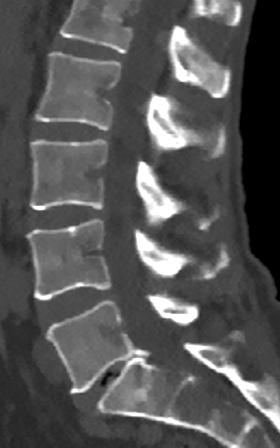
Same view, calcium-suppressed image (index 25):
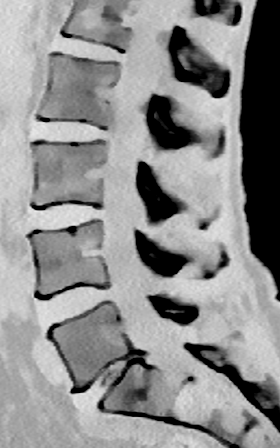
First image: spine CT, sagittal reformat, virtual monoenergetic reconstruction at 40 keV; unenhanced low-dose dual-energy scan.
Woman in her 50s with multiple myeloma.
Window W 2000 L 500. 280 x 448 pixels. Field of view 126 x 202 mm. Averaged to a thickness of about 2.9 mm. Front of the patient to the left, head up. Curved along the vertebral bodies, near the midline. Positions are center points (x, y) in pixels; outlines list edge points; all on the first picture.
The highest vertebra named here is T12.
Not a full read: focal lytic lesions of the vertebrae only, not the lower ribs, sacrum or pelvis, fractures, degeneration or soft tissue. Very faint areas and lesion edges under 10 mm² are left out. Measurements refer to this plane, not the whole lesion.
Levels shown: T12 to L5.
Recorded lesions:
| Finding | Size | Location |
|---|---|---|
| focal lytic lesion | partly visible | outline (89, 0) (103, 0) (103, 8) (96, 21) (90, 28) (87, 28) (84, 25) (84, 18) (80, 12) (90, 4) |